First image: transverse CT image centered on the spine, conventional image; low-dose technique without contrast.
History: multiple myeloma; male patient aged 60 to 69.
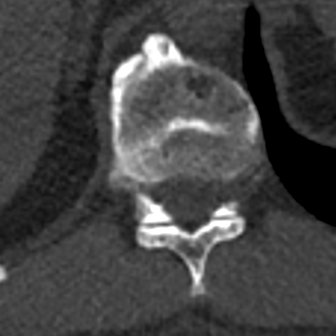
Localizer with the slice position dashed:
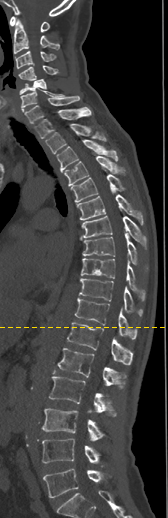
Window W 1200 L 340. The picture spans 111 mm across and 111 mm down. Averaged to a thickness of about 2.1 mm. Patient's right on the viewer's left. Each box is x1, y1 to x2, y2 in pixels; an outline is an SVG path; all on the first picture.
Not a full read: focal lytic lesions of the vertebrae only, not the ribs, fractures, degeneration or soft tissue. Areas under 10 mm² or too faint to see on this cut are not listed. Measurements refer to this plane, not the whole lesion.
Levels in the slice: T11 and T12.
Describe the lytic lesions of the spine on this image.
| Finding | Size | Location |
|---|---|---|
| focal lytic lesion | 10 x 7 mm | x1=187 y1=75 x2=215 y2=97 |